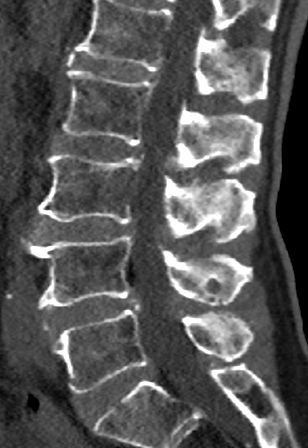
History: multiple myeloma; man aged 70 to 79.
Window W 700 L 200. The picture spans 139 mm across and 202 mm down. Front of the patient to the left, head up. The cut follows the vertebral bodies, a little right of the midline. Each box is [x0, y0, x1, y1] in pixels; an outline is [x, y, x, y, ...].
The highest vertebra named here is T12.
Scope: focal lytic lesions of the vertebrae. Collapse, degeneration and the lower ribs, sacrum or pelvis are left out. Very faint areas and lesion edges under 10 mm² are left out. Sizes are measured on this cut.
Spine CT, sagittal reformat, conventional image; non-contrast, dual-layer spectral CT.
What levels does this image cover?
The image shows T12 to L5.
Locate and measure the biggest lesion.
Focal lytic lesion, 17 x 9 mm, outline [120, 168, 132, 170, 132, 181, 126, 197, 118, 205, 114, 197, 115, 185, 113, 182, 113, 172].
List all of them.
Focal lytic lesion, 17 x 9 mm, outline [120, 168, 132, 170, 132, 181, 126, 197, 118, 205, 114, 197, 115, 185, 113, 182, 113, 172].
Focal lytic lesion, 6 x 4 mm, at [209, 280, 218, 293].